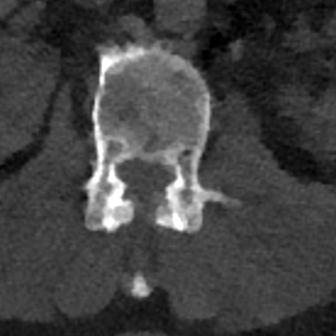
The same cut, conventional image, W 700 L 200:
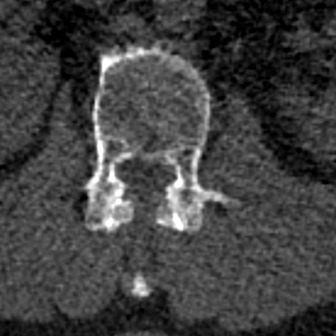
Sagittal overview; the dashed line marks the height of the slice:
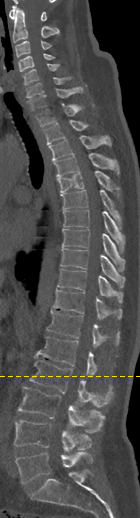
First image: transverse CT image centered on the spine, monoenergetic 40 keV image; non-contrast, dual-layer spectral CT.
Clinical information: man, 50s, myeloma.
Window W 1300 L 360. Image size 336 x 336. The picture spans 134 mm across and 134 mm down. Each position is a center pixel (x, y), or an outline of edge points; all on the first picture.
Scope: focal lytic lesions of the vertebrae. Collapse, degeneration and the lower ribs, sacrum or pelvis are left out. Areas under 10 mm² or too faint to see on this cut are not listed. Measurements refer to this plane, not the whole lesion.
Levels in the slice: L1 and L2.
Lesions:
- Focal osteolytic lesion, 7 x 5 mm, at center (184, 157).